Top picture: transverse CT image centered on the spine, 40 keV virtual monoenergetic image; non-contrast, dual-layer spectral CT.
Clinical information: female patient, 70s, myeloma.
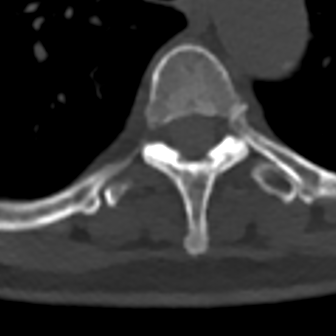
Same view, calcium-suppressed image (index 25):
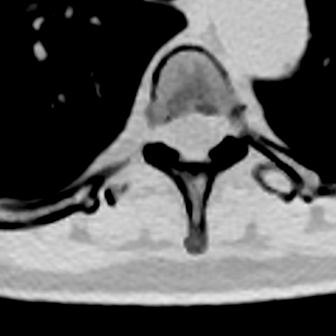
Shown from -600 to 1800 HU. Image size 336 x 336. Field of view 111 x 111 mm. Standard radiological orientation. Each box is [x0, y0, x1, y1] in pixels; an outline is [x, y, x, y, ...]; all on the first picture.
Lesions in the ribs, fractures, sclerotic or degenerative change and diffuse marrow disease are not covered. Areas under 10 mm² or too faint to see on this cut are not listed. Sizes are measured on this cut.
The slice lies in the thoracic spine.
The slice cuts parts of T4 and T5.
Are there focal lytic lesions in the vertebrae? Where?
No focal lytic lesion is marked on this image.